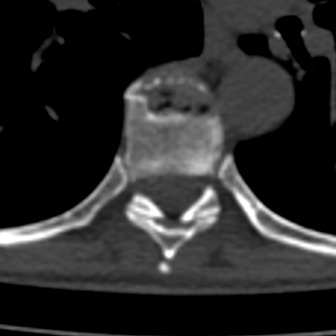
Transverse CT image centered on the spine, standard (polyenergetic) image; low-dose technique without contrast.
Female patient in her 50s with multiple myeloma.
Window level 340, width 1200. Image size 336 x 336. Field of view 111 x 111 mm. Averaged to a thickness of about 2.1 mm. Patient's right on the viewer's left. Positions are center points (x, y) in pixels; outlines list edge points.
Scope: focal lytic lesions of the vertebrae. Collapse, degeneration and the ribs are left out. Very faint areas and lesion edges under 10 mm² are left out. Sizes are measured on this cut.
The slice lies in the thoracic spine.
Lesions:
No focal lytic lesion is marked on this image.